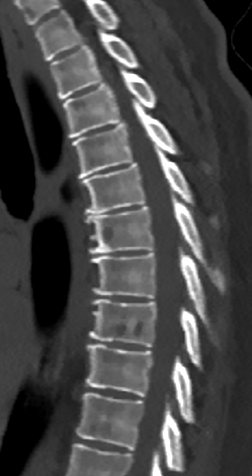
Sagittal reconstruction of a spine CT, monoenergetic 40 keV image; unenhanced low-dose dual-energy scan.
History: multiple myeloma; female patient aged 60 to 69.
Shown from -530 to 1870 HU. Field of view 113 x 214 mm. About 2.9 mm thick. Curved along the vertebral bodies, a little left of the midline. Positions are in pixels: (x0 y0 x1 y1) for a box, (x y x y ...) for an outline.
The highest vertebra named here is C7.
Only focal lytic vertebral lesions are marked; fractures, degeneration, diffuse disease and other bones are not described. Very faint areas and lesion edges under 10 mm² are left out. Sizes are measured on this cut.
Levels shown: C7 to T11.
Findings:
Focal lytic lesion, 0.6 x 0.4 cm, at (103 227 112 240).
Focal lytic lesion, 0.6 x 0.5 cm, at (115 325 125 335).